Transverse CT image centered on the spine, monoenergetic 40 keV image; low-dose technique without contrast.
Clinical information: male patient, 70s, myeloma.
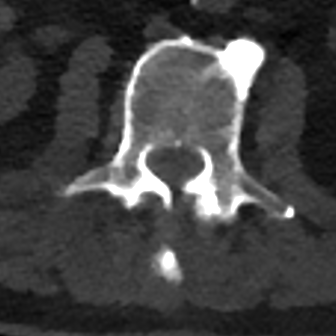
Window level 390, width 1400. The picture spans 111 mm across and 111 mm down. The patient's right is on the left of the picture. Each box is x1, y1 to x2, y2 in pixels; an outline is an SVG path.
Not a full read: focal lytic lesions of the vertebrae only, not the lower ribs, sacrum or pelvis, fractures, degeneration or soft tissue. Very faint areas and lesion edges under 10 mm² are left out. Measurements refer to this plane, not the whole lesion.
Lumbar spine.
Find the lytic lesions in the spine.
| Finding | Size | Location |
|---|---|---|
| osteolytic lesion | 12 x 6 mm | x1=178 y1=49 x2=215 y2=68 |